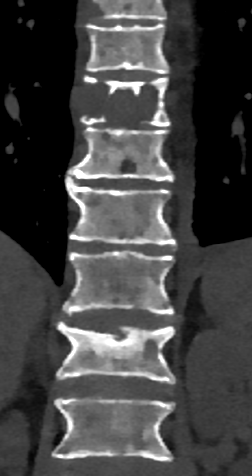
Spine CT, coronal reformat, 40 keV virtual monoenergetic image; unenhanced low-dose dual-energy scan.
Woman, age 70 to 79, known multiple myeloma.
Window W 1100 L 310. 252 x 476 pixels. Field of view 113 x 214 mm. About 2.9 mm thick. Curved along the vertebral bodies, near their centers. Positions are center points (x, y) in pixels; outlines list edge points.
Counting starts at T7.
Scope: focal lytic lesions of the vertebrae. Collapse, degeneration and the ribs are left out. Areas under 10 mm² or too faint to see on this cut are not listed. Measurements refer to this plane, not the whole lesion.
The image shows T7 to L2.
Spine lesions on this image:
Osteolytic lesion, 7 x 5 mm, at center (97, 10). Osteolytic lesion, 4 x 3 mm, at center (101, 52). Osteolytic lesion, 34 x 18 mm, outline (98, 82) (107, 85) (109, 94) (113, 94) (117, 89) (129, 89) (138, 95) (141, 86) (149, 84) (157, 90) (157, 111) (148, 121) (107, 119) (104, 115) (90, 117) (87, 112) (91, 107) (91, 85). Osteolytic lesion, 8 x 3 mm, at center (109, 139). Osteolytic lesion, 8 x 7 mm, at center (127, 166). 10 x 9 mm osteolytic lesion, at center (118, 282). 10 x 6 mm osteolytic lesion, at center (150, 349).
Summary: seven osteolytic lesions. Largest: 34 x 18 mm.